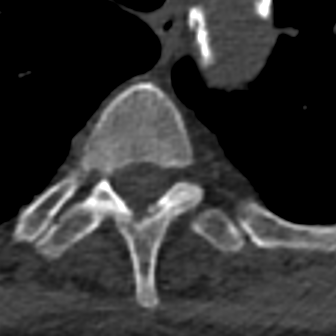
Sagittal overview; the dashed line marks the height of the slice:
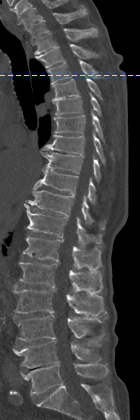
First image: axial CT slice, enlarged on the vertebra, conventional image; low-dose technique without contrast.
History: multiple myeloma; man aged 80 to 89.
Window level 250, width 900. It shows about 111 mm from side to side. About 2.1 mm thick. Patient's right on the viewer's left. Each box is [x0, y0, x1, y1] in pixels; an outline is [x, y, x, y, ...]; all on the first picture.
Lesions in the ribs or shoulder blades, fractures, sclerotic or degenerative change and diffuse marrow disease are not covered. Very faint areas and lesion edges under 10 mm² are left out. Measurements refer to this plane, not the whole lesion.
Levels in the slice: T3 and T4.
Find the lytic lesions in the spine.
No lytic lesion is recorded on this cut.